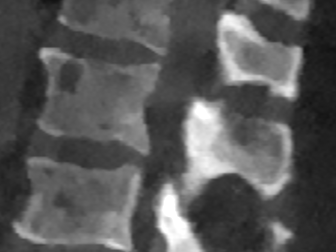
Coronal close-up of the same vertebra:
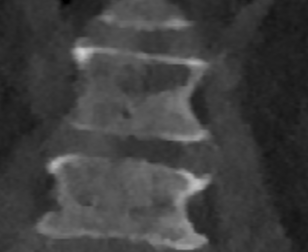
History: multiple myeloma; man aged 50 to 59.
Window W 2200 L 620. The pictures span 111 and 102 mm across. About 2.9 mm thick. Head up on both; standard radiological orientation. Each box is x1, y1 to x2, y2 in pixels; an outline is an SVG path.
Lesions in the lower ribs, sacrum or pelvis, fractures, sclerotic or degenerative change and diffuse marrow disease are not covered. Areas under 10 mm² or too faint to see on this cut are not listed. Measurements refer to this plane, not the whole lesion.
Spine CT, one level in sagittal and coronal reformats, 40 keV virtual monoenergetic image; low-dose, no contrast.
Thoracic and lumbar spine.
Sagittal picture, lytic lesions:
| Finding | Size | Location |
|---|---|---|
| focal lytic lesion | 10 mm | x1=59 y1=62 x2=80 y2=92 |
| focal lytic lesion | 8 mm | x1=55 y1=192 x2=74 y2=212 |
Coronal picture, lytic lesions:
| Label | Size on this cut | Position |
|---|---|---|
| focal lytic lesion | 25 mm | x1=117 y1=62 x2=190 y2=98 |
| focal lytic lesion | 4 mm | x1=49 y1=201 x2=62 y2=211 |
| focal lytic lesion | 5 mm | x1=129 y1=208 x2=143 y2=219 |
| focal lytic lesion | 8 mm | x1=152 y1=197 x2=174 y2=214 |
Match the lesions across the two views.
Sagittal x1=59 y1=62 x2=80 y2=92 matches coronal x1=117 y1=62 x2=190 y2=98; AP 7 mm, transverse 24 mm, craniocaudal 12 mm.
The lesion at x1=55 y1=192 x2=74 y2=212 (sagittal) is the one at x1=152 y1=197 x2=174 y2=214 (coronal): 6 mm front to back, 7 mm side to side, 7 mm tall.